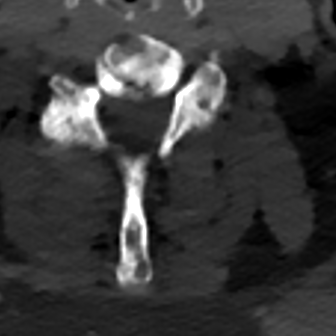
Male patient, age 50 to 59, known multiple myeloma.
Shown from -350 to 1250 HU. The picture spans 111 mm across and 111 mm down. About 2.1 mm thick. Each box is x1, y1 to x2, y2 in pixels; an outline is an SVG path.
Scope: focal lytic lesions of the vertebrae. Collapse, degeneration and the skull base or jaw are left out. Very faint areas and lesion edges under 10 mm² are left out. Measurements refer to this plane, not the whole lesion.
Spine CT, axial close-up, monoenergetic 40 keV image; low-dose, no contrast.
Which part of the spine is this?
The slice lies in the cervical spine.
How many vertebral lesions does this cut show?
One osteolytic lesion.
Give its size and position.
Osteolytic lesion, 8 mm, at x1=120 y1=36 x2=142 y2=54.